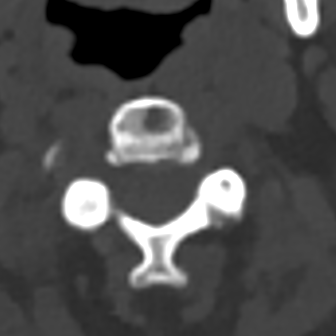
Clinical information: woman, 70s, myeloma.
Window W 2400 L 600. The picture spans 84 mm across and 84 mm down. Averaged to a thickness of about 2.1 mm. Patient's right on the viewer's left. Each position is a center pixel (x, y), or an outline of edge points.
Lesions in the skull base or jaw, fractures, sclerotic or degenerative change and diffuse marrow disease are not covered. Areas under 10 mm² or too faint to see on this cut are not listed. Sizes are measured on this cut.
Axial CT of the spine, zoomed in, virtual monoenergetic reconstruction at 40 keV; unenhanced low-dose dual-energy scan.
Cervical spine.
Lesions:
- Osteolytic lesion, 7 by 6 mm, at center (155, 119).